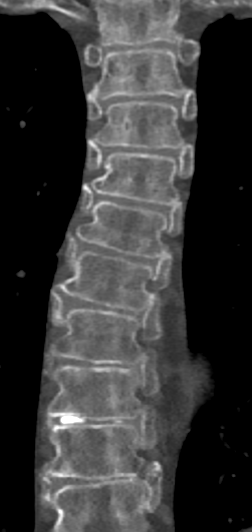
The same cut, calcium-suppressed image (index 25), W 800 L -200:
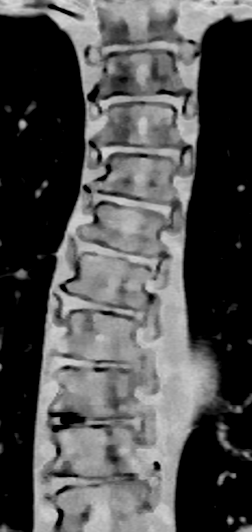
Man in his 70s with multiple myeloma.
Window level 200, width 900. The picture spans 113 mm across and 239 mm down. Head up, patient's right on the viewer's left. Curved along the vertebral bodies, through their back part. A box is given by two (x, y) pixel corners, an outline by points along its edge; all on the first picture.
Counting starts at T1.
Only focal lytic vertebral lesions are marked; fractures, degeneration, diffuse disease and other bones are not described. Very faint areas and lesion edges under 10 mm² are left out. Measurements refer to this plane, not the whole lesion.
First image: coronal reconstruction of a spine CT, monoenergetic 80 keV image; low-dose technique without contrast.
The image shows T1 to T10.
Spine lesions on this image:
| Label | Size on this cut | Position |
|---|---|---|
| focal osteolytic lesion | partly shown | (154, 0)-(168, 11) |
| focal osteolytic lesion | 6 by 2 mm | (108, 60)-(112, 72) |
| focal osteolytic lesion | 4 by 3 mm | (108, 173)-(117, 180) |
| focal osteolytic lesion | 6 by 5 mm | (56, 341)-(68, 351) |
| focal osteolytic lesion | 5 by 3 mm | (61, 432)-(68, 442) |
| focal osteolytic lesion | 5 by 3 mm | (132, 459)-(138, 469) |